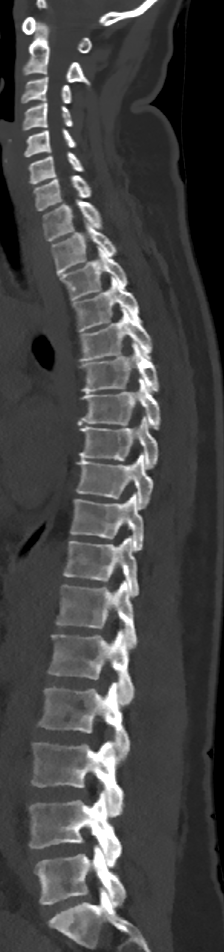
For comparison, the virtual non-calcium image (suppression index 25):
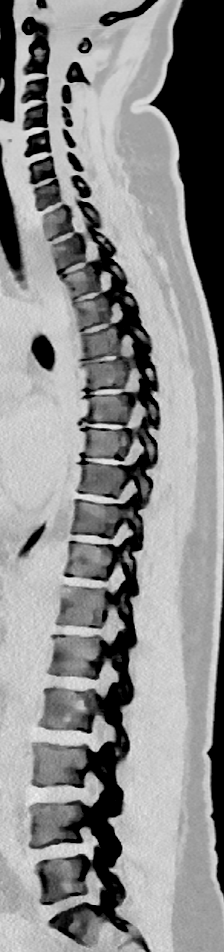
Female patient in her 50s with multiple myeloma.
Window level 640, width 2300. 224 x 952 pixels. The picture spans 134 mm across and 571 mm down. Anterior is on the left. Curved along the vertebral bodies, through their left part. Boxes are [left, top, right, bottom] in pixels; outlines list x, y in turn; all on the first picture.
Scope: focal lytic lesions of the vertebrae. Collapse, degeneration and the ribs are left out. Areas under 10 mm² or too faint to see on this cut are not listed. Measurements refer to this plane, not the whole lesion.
First image: sagittal reconstruction of a spine CT, monoenergetic 40 keV image; low-dose technique without contrast.
Levels shown: C1 to L5.
Spine lesions on this image:
4 by 3 mm focal osteolytic lesion, at [35, 50, 41, 54].
11 by 5 mm focal osteolytic lesion, at [106, 365, 114, 382].
5 by 4 mm focal osteolytic lesion, at [64, 714, 70, 720].
8 by 6 mm focal osteolytic lesion, at [74, 701, 85, 710].
8 by 5 mm focal osteolytic lesion, at [61, 879, 70, 891].